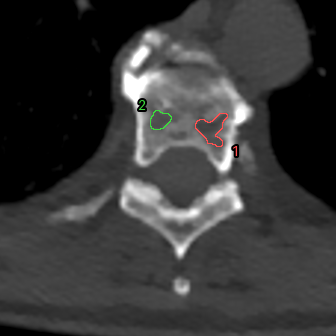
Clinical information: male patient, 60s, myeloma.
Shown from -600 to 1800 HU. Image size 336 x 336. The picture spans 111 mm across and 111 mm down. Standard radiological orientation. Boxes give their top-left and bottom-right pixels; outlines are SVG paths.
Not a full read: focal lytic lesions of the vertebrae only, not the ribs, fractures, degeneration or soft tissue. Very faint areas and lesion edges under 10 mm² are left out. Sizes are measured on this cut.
Transverse CT image centered on the spine, monoenergetic 40 keV image; low-dose technique without contrast.
The slice lies in the thoracic spine.
Levels in the slice: T5 and T6.
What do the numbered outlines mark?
1. Lytic lesion, 11 mm, outline M220 114L226 116L221 122V127L214 134L221 141V144L217 145L208 142L196 124L200 120L210 123Z.
2. Lytic lesion, 7 mm, at x1=151 y1=111 x2=170 y2=128.